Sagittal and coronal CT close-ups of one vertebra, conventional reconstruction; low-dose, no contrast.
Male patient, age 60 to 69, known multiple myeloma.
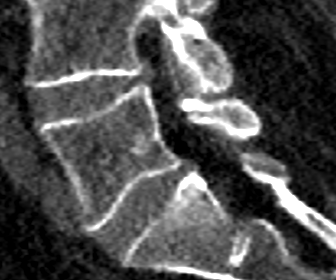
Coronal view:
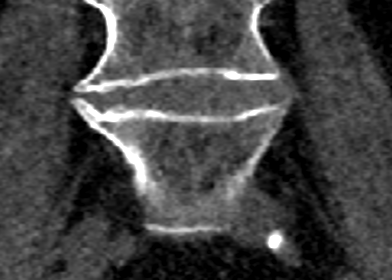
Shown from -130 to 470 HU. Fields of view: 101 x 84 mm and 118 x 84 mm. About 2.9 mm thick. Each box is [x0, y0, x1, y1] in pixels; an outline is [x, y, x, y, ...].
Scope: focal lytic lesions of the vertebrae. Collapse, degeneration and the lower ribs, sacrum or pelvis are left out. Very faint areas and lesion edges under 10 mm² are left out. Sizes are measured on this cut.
Region: lumbar spine.
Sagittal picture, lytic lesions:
No focal lytic lesion is marked on this image.
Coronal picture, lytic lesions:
No focal lytic lesion is marked on this image.